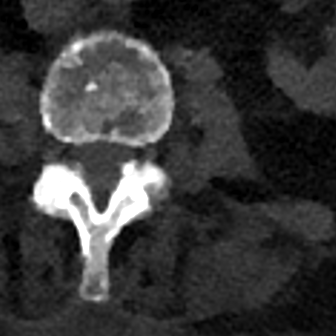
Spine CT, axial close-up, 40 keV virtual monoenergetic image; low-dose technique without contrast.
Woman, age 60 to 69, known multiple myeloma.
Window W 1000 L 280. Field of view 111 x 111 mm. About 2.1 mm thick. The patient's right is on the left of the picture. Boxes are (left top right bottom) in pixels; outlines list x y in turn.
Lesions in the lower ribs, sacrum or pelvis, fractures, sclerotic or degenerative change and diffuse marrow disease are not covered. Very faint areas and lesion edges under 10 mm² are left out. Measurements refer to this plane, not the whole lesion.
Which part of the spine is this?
The slice lies in the lumbar spine.
The slice cuts parts of L3 and L4.
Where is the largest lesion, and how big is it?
Osteolytic lesion, 22 mm, at (77 42 144 72).
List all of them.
- Osteolytic lesion, 22 mm, at (77 42 144 72).
- Osteolytic lesion, 14 mm, at (103 111 142 135).